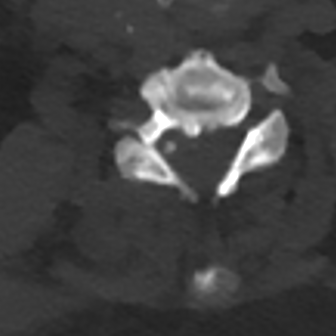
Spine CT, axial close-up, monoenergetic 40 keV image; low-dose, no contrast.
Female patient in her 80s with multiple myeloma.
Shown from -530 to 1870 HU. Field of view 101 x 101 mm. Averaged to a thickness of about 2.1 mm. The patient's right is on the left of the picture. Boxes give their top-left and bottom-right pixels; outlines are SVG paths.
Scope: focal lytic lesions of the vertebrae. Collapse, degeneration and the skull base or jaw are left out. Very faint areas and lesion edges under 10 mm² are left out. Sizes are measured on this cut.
Cervical spine.
The slice cuts parts of C5, C6 and C7.
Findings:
No focal lytic lesion is marked on this image.